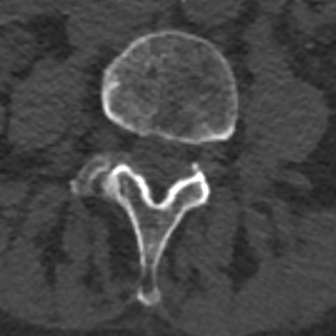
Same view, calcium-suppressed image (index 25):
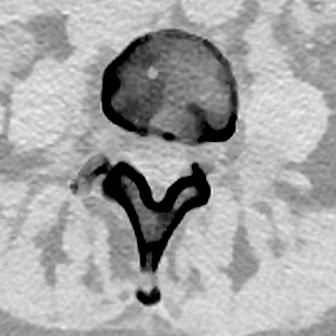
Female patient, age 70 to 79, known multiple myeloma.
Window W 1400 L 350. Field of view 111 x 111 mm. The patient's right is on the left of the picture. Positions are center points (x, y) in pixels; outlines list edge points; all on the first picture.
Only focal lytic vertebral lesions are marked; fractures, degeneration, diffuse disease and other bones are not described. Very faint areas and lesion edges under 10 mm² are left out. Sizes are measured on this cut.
First image: spine CT, axial close-up, conventional reconstruction; non-contrast, dual-layer spectral CT.
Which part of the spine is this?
Lumbar spine.
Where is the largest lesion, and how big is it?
Focal osteolytic lesion, 13 mm, at center (169, 116).
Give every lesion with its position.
- Focal osteolytic lesion, 6 mm, at center (146, 282).
- Focal osteolytic lesion, 4 mm, at center (152, 72).
- Focal osteolytic lesion, 13 mm, at center (169, 116).